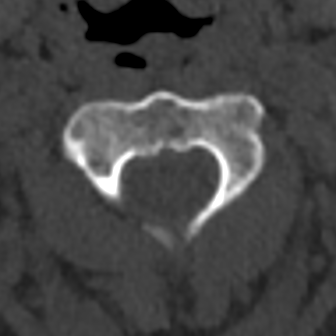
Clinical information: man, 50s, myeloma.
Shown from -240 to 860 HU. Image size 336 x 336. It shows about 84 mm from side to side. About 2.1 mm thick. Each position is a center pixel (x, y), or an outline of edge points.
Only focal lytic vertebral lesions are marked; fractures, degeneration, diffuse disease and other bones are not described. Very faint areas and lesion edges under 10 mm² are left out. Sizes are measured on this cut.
Spine CT, axial close-up, standard (polyenergetic) image; low-dose technique without contrast.
Level: C2.
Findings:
No lytic lesion was outlined on this cut.